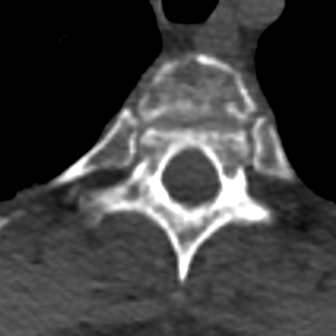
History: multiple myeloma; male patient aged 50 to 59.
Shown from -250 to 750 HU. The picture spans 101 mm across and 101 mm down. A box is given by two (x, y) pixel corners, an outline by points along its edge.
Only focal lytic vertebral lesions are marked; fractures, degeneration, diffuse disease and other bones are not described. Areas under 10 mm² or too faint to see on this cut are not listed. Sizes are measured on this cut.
Axial CT of the spine, zoomed in, standard (polyenergetic) image; unenhanced low-dose dual-energy scan.
Thoracic spine.
Levels in the slice: T2 and T3.
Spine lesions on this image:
Osteolytic lesion, 24 by 11 mm, in 2 parts (size of the first), outline (191, 62) (201, 67) (228, 72) (237, 85) (237, 91) (243, 97) (243, 109) (240, 111) (234, 101) (226, 102) (221, 108) (213, 107) (213, 100) (228, 91) (220, 77) (207, 79) (201, 76) (195, 85) (177, 81) (174, 75) (175, 68) and (149, 87)-(159, 101).
In all, one osteolytic lesion on this image.